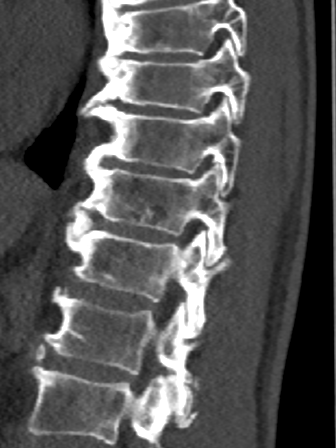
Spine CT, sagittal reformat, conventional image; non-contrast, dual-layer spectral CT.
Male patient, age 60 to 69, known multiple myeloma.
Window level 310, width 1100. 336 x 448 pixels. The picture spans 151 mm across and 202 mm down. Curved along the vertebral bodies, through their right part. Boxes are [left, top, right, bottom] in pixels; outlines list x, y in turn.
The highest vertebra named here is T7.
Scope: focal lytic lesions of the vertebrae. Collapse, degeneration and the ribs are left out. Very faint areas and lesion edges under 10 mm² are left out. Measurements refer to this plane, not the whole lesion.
The image shows T7 to L2.
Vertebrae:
T7: [107, 0, 151, 6]
T8: [101, 0, 246, 60]
T9: [84, 40, 248, 122]
T10: [86, 100, 239, 193]
T11: [72, 163, 228, 264]
T12: [67, 224, 228, 337]
L1: [36, 288, 195, 425]
L2: [28, 366, 172, 444]
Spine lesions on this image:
5 by 3 mm osteolytic lesion, at [131, 212, 140, 220].
9 by 7 mm osteolytic lesion, at [150, 205, 166, 223]; about 40 HU inside.
7 by 5 mm osteolytic lesion, at [95, 260, 109, 271].